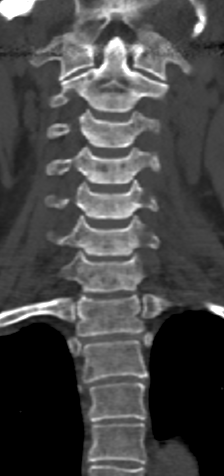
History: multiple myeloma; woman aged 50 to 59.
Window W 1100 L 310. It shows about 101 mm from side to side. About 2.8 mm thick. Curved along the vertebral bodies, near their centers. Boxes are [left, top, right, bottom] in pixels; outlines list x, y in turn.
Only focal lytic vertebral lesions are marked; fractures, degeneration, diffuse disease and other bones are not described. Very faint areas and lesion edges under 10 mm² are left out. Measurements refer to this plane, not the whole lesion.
Coronal reconstruction of a spine CT, conventional reconstruction; low-dose, no contrast.
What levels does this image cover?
Vertebrae in view: C1 to T5.
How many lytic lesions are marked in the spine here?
Five focal lytic lesions.
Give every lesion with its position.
- 0.6 x 0.2 cm focal lytic lesion, at [96, 79, 109, 86].
- 1.1 x 0.2 cm focal lytic lesion, at [100, 87, 123, 92].
- 0.4 x 0.3 cm focal lytic lesion, at [119, 79, 128, 86].
- 0.6 x 0.3 cm focal lytic lesion, at [80, 274, 93, 280].
- 0.4 x 0.3 cm focal lytic lesion, at [86, 367, 93, 375].